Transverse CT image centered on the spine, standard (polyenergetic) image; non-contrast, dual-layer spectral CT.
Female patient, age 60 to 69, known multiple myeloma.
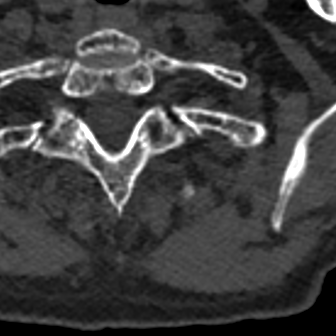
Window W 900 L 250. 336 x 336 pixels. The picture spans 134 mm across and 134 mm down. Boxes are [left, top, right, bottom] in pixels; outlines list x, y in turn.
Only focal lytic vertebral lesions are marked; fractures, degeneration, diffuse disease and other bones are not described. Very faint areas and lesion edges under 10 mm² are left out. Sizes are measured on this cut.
Region: cervical and thoracic spine.
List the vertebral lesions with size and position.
Focal lytic lesion, 16 mm, at [81, 35, 118, 49]. 7 mm focal lytic lesion, at [150, 124, 159, 140].
In all, two focal lytic lesions on this image. The largest measures 16 mm.